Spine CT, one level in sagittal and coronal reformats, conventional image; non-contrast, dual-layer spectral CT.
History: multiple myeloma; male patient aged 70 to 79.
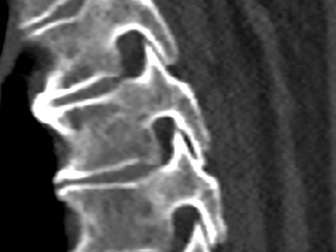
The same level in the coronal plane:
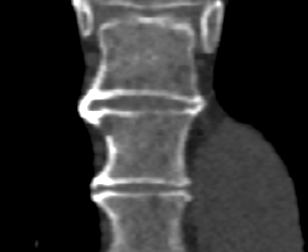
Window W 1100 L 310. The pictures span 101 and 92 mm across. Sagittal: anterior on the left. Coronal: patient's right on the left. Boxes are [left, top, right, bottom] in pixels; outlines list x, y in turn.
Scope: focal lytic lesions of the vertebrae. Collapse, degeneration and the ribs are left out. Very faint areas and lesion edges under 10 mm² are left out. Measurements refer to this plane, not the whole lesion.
Thoracic spine.
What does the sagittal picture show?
Osteolytic lesion, 0.5 x 0.3 cm, at [70, 111, 79, 128]. 0.8 x 0.7 cm osteolytic lesion, at [109, 189, 131, 211].
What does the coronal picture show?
0.5 x 0.4 cm osteolytic lesion, at [97, 118, 112, 134]. Osteolytic lesion, 0.4 x 0.4 cm, at [149, 196, 161, 208].
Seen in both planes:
The lesion at [70, 111, 79, 128] (sagittal) is the one at [97, 118, 112, 134] (coronal): 3 mm front to back, 5 mm side to side, 5 mm tall.